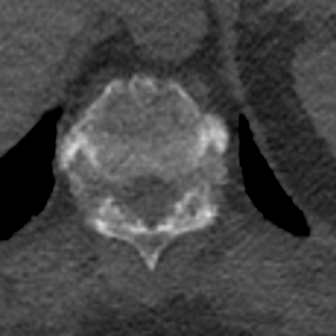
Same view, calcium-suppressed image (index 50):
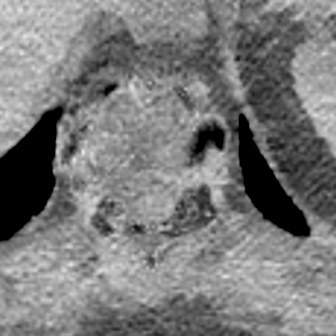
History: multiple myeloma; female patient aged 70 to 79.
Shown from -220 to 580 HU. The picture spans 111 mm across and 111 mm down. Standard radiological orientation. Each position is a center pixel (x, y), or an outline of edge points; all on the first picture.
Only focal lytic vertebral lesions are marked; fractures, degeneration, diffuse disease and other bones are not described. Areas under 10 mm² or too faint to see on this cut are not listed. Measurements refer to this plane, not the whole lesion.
First image: transverse CT image centered on the spine, 120 keV virtual monoenergetic image; low-dose technique without contrast.
Thoracic spine.
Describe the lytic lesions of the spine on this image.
No lytic lesion is recorded on this cut.